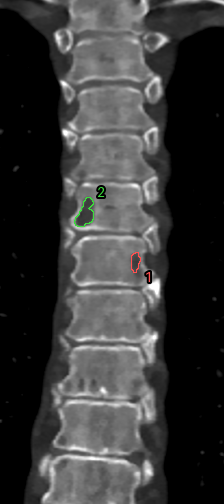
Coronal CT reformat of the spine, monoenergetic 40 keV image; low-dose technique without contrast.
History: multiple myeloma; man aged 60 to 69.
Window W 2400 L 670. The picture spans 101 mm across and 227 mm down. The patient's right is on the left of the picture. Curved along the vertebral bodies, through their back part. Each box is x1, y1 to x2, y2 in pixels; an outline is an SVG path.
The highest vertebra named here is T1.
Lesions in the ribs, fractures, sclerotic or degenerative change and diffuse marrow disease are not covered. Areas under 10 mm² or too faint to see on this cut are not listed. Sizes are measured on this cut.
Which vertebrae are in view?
Vertebrae in view: T1 to T10.
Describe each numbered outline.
1. Focal lytic lesion, 8 mm, at x1=132 y1=253 x2=139 y2=271.
2. Focal lytic lesion, 13 mm, at x1=75 y1=198 x2=92 y2=225.